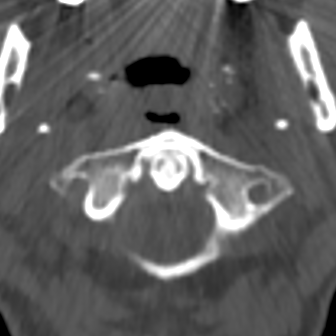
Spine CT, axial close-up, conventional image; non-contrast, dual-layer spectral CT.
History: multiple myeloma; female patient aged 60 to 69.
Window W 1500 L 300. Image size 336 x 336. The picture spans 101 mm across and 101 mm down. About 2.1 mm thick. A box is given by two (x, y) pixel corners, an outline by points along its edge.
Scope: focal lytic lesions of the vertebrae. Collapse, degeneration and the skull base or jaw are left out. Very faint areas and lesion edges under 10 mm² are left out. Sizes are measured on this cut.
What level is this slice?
Levels in the slice: C1 and C2.
Vertebra: (50, 129)-(292, 278).
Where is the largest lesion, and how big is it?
No focal lytic lesion is marked on this image.